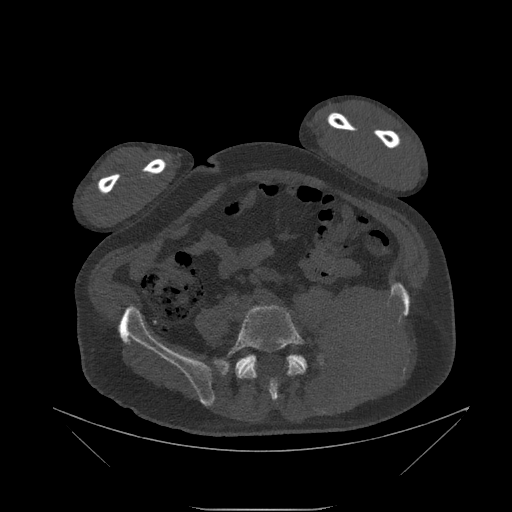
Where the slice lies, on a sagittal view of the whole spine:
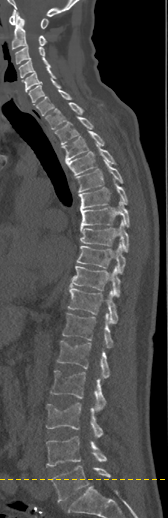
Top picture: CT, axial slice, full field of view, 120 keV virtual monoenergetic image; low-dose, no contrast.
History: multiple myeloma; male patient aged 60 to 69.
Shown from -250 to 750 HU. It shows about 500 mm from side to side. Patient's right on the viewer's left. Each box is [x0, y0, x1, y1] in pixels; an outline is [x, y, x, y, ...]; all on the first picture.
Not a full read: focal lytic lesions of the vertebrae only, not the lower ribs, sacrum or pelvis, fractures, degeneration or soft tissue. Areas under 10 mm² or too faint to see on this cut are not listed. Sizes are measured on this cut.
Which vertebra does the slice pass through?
Level: L5.
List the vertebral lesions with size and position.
22 x 16 mm focal osteolytic lesion, in 2 parts (size of the first), [260, 333, 281, 349] and [269, 312, 281, 323].